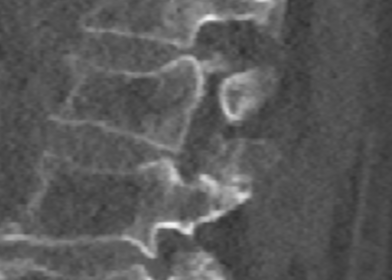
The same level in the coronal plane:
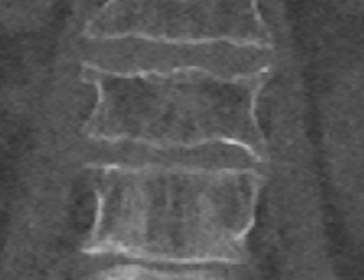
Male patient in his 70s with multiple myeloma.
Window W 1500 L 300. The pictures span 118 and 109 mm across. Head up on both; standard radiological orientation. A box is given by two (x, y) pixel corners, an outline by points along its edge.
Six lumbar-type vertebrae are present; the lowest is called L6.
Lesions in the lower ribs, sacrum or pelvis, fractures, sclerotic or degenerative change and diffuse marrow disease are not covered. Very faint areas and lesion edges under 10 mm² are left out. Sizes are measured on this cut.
Sagittal and coronal CT close-ups of one vertebra, conventional reconstruction; non-contrast, dual-layer spectral CT.
Lumbar spine.
Centered on L2. Also in view: L1, L3 and L4.
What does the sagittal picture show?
Osteolytic lesion, 6 mm, at (100, 8)-(117, 23). 12 mm osteolytic lesion, outline (134, 78) (154, 80) (142, 84) (141, 87) (143, 93) (149, 95) (149, 103) (159, 109) (158, 111) (147, 111) (142, 107) (129, 107) (125, 104) (127, 98) (134, 96) (132, 91) (137, 89) (132, 83); about -30 HU inside.
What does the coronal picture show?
7 mm osteolytic lesion, at (157, 2)-(180, 17). Partly shown osteolytic lesion, at (216, 0)-(253, 35); about 10 HU inside. 17 mm osteolytic lesion, at (103, 76)-(156, 113); about -10 HU inside. Osteolytic lesion, 14 mm, outline (205, 80) (217, 83) (218, 88) (228, 84) (247, 93) (240, 101) (228, 101) (211, 94) (203, 83); about -40 HU inside.
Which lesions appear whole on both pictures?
Sagittal (100, 8)-(117, 23) matches coronal (157, 2)-(180, 17); AP 5 mm, transverse 7 mm, craniocaudal 5 mm.
The lesion at (125, 78)-(159, 111) (sagittal) is the one at (103, 76)-(156, 113) (coronal): 10 mm front to back, 16 mm side to side, 11 mm tall.